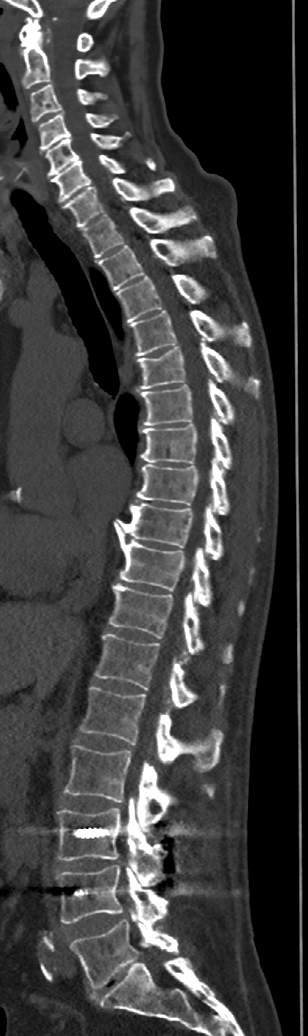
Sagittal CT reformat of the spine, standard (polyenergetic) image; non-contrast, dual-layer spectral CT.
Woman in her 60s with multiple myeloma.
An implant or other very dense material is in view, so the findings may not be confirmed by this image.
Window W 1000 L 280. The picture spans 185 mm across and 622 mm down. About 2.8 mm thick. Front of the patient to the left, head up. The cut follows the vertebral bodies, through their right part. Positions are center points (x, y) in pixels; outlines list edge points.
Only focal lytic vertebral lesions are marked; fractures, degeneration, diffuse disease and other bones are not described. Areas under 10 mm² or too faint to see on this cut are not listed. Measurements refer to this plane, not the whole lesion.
Levels shown: C1 to L5.
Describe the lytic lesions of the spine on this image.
[{"label": "lytic lesion", "size": "6 mm", "location": "center (65, 151)"},
{"label": "lytic lesion", "size": "7 mm", "location": "center (162, 249)"},
{"label": "lytic lesion", "size": "6 mm", "location": "center (164, 483)"},
{"label": "lytic lesion", "size": "6 mm", "location": "center (149, 516)"},
{"label": "lytic lesion", "size": "4 mm", "location": "center (184, 522)"},
{"label": "lytic lesion", "size": "5 mm", "location": "center (110, 947)"}]